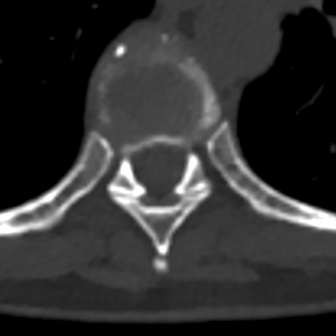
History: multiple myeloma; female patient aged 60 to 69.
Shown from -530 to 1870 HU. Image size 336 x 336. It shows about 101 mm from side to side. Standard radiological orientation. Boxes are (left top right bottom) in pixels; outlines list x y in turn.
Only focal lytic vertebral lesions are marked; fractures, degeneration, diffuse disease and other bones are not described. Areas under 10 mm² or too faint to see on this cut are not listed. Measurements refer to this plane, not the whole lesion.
Spine CT, axial close-up, virtual monoenergetic reconstruction at 40 keV; low-dose technique without contrast.
Thoracic spine.
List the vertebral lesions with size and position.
No lytic lesion was outlined on this cut.